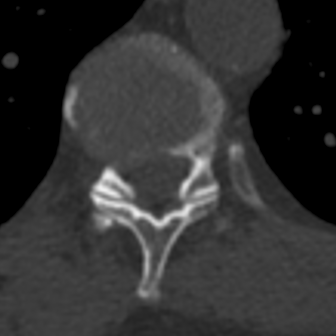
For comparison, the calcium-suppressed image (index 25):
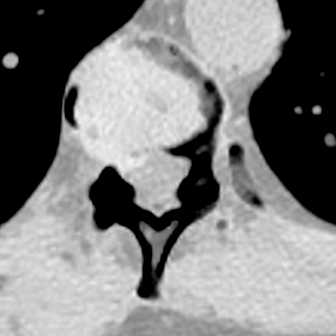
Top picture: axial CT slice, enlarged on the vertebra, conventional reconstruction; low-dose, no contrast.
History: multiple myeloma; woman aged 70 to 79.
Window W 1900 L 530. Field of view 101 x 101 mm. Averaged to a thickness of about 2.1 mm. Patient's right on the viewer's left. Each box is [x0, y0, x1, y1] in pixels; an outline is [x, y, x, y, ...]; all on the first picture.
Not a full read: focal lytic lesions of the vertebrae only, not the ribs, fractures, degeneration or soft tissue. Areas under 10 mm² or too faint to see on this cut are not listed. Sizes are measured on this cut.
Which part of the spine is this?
Thoracic spine.
The slice cuts parts of T10 and T11.
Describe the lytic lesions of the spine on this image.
No lytic lesion was outlined on this cut.